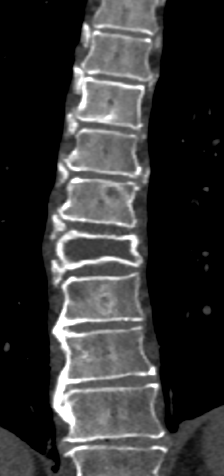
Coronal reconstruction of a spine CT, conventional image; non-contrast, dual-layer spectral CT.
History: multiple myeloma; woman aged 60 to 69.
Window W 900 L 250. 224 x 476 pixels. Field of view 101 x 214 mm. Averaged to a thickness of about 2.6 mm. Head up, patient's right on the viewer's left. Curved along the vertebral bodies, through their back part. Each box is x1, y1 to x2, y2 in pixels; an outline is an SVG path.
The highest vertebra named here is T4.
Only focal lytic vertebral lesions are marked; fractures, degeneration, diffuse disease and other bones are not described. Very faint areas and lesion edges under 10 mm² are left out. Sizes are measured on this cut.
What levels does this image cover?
Vertebrae in view: T4 to L1.
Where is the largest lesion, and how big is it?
32 x 11 mm lytic lesion, outline M79 238L128 241V252L134 257V260L131 261L112 254H102L78 260L71 259L65 254V245L69 241Z; attenuation near 20 HU.